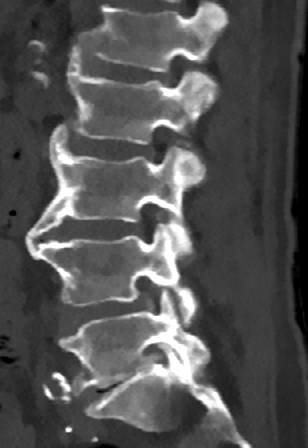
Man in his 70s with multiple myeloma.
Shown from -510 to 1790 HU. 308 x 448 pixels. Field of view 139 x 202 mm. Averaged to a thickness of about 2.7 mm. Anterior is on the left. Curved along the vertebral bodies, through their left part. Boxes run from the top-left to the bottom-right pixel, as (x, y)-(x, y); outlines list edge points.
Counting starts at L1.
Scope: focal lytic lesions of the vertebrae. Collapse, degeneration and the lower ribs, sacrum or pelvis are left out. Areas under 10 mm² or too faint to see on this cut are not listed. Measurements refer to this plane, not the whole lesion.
Sagittal reconstruction of a spine CT, virtual monoenergetic reconstruction at 40 keV; low-dose, no contrast.
The image shows L1 to L5.
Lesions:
No focal lytic lesion is marked on this image.